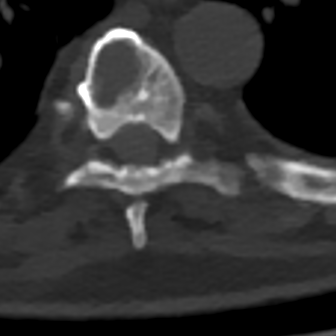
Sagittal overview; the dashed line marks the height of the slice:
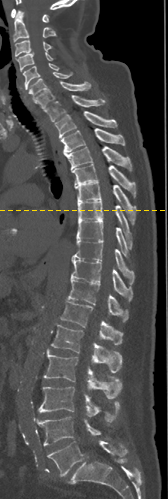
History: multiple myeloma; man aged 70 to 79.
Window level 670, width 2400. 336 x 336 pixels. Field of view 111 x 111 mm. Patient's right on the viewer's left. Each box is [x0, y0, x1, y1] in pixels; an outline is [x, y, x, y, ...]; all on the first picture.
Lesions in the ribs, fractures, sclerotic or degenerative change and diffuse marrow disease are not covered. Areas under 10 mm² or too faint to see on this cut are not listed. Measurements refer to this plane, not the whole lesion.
Top picture: spine CT, axial close-up, 40 keV virtual monoenergetic image; low-dose technique without contrast.
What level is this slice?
The slice cuts parts of T6 and T7.
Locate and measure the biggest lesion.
- 22 x 15 mm lytic lesion, at [94, 41, 141, 105].